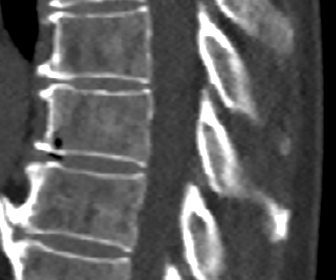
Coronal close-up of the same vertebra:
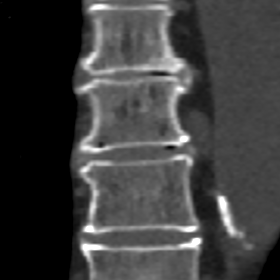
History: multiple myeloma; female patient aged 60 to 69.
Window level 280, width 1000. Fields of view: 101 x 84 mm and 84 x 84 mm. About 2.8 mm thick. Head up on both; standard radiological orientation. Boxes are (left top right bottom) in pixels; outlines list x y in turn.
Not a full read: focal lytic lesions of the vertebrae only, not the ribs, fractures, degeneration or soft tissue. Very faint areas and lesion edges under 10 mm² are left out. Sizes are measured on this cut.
Spine CT, one level in sagittal and coronal reformats, conventional image; non-contrast, dual-layer spectral CT.
Thoracic spine.
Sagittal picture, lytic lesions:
Focal lytic lesion, 10 x 4 mm, at (67 32 80 65).
Focal lytic lesion, 6 x 3 mm, at (72 100 86 119).
Focal lytic lesion, 6 x 3 mm, at (26 258 40 272).
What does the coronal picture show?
- Focal lytic lesion, 10 x 3 mm, at (121 24 132 57).
- Focal lytic lesion, 9 x 5 mm, at (115 96 139 119).
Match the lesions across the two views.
Sagittal (67 32 80 65) matches coronal (121 24 132 57); AP 4 mm, transverse 3 mm, craniocaudal 10 mm.
Sagittal (72 100 86 119) matches coronal (115 96 139 119); AP 4 mm, transverse 7 mm, craniocaudal 7 mm.